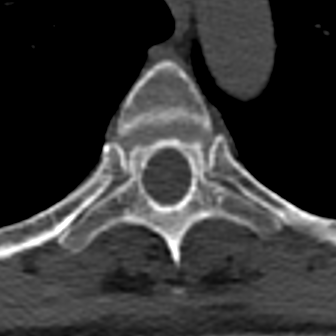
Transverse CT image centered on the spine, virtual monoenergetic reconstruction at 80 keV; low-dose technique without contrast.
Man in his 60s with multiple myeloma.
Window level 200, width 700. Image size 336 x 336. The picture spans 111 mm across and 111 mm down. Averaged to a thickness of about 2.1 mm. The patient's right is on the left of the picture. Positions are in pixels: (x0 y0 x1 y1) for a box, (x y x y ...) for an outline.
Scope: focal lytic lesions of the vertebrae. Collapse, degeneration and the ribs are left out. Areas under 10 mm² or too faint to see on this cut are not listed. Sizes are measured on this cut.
Thoracic spine.
The slice cuts parts of T4 and T5.
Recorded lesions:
No focal lytic lesion is marked on this image.